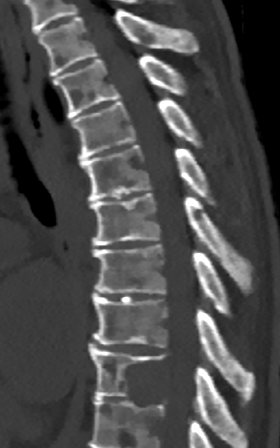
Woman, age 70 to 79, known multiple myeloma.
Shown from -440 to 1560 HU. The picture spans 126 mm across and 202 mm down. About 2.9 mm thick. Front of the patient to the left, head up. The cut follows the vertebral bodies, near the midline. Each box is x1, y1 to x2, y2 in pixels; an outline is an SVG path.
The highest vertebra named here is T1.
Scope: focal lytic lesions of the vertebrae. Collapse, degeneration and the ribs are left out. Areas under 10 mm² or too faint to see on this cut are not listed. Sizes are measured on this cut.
Sagittal reconstruction of a spine CT, virtual monoenergetic reconstruction at 40 keV; non-contrast, dual-layer spectral CT.
Vertebrae in view: T1 to T10.
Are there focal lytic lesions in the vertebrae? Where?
5 by 4 mm lytic lesion, at x1=56 y1=55 x2=64 y2=65. Lytic lesion, 8 by 6 mm, at x1=71 y1=89 x2=83 y2=106. Lytic lesion, 12 by 4 mm, at x1=88 y1=136 x2=113 y2=148. Lytic lesion, 10 by 7 mm, at x1=99 y1=164 x2=118 y2=181. 8 by 6 mm lytic lesion, at x1=128 y1=155 x2=144 y2=169. Lytic lesion, 10 by 3 mm, at x1=106 y1=315 x2=113 y2=336. 26 by 13 mm lytic lesion, in 2 parts (size of the first), x1=125 y1=355 x2=178 y2=392 and x1=104 y1=360 x2=115 y2=376. 5 by 4 mm lytic lesion, at x1=101 y1=404 x2=111 y2=412. Lytic lesion, partly shown, at x1=119 y1=429 x2=135 y2=447. 9 by 6 mm lytic lesion, at x1=147 y1=417 x2=159 y2=436.
Total: ten lytic lesions.